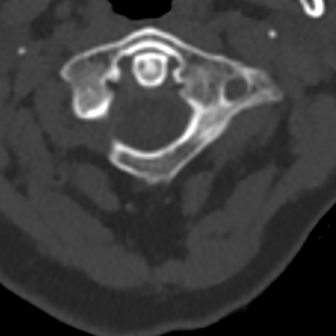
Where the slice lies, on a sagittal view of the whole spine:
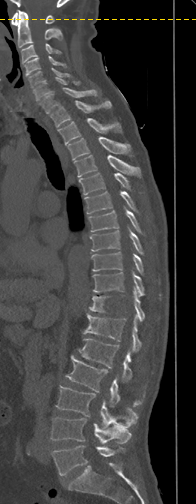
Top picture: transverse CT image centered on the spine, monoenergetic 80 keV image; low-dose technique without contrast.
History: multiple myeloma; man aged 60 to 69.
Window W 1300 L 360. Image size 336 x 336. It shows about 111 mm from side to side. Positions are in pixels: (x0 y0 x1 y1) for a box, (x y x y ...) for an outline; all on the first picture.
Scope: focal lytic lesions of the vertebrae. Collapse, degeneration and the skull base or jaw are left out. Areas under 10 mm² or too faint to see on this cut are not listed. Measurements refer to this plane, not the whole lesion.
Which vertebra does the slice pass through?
The slice cuts parts of C1 and C2.
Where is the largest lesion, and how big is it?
No focal lytic lesion is marked on this image.